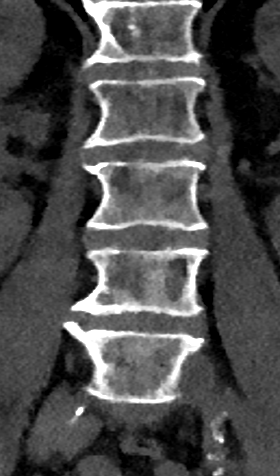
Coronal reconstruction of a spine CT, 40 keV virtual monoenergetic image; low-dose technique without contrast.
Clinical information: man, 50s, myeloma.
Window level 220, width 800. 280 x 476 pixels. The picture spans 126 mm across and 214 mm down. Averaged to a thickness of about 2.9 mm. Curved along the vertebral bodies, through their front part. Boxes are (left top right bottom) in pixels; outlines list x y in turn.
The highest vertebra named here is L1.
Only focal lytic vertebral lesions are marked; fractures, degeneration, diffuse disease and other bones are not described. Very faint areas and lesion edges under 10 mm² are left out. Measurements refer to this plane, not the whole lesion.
Levels shown: L1 to L5.
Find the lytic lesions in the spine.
Osteolytic lesion, 19 mm, seen as 2 separate areas, of which the first was measured, (109 10 131 49) and (137 17 153 35). Osteolytic lesion, 6 mm, at (176 187 187 196). 20 mm osteolytic lesion, at (163 258 187 300). 6 mm osteolytic lesion, at (117 357 129 365).
Total: four osteolytic lesions.